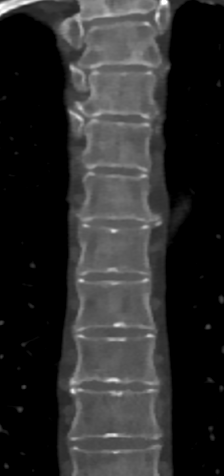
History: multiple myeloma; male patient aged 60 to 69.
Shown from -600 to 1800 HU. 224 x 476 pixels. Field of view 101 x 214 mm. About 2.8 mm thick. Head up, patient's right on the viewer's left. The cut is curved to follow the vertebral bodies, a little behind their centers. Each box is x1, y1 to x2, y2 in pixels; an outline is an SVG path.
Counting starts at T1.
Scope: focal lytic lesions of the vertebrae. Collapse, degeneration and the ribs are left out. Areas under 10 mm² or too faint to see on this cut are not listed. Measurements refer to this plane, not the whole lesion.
Coronal reconstruction of a spine CT, virtual monoenergetic reconstruction at 40 keV; unenhanced low-dose dual-energy scan.
Levels shown: T1 to T10.
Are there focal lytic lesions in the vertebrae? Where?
| Label | Size on this cut | Position |
|---|---|---|
| lytic lesion | 6 by 4 mm | x1=86 y1=295 x2=96 y2=305 |
| lytic lesion | 6 by 3 mm | x1=83 y1=345 x2=90 y2=358 |
| lytic lesion | 8 by 5 mm | x1=78 y1=457 x2=96 y2=468 |